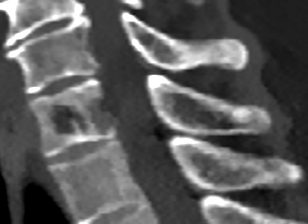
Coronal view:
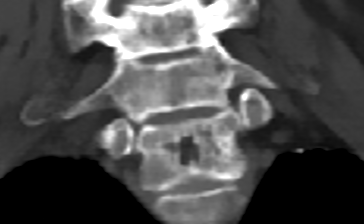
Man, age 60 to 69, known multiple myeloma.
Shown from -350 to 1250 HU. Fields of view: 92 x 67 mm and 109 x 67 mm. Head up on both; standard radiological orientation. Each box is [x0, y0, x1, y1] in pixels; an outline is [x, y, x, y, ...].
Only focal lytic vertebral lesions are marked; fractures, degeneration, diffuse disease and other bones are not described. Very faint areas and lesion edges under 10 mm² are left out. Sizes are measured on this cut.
Two enlarged CT reformats of a vertebra, sagittal then coronal, virtual monoenergetic reconstruction at 40 keV; unenhanced low-dose dual-energy scan.
Cervical and thoracic spine.
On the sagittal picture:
12 by 8 mm focal lytic lesion, at [50, 105, 87, 133].
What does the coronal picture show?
- 10 by 7 mm focal lytic lesion, at [168, 137, 198, 164].
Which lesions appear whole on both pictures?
The lesion at [50, 105, 87, 133] (sagittal) is the one at [168, 137, 198, 164] (coronal): 11 mm front to back, 9 mm side to side, 8 mm tall.